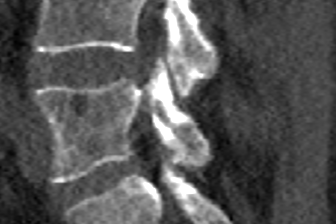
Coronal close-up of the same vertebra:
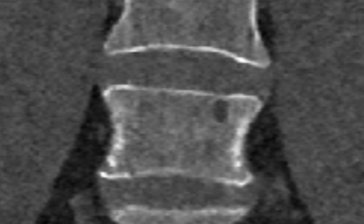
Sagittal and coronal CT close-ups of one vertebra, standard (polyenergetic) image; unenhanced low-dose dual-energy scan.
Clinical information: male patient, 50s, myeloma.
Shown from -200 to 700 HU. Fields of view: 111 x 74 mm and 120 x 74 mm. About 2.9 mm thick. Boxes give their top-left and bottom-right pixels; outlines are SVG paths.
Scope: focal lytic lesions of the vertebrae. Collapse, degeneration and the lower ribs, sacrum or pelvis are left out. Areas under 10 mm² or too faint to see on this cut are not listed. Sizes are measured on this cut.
Region: lumbar spine.
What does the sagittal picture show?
7 by 5 mm osteolytic lesion, at x1=70 y1=94 x2=86 y2=115.
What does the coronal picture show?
7 by 5 mm osteolytic lesion, at x1=213 y1=100 x2=227 y2=121.
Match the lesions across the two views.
The lesion at x1=70 y1=94 x2=86 y2=115 (sagittal) is the one at x1=213 y1=100 x2=227 y2=121 (coronal): 5 mm front to back, 5 mm side to side, 7 mm tall.